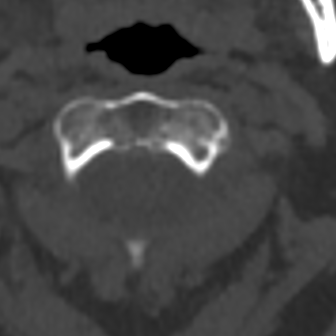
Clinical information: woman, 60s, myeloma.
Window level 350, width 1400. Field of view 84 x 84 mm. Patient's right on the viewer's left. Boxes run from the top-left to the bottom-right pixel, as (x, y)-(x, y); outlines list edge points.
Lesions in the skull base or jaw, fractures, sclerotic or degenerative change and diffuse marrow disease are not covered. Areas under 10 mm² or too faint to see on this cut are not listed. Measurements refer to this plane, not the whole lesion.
Axial CT slice, enlarged on the vertebra, conventional reconstruction; non-contrast, dual-layer spectral CT.
The slice passes through C2.
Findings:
Osteolytic lesion, 10 x 8 mm, at (121, 100)-(162, 133).
Summary: one osteolytic lesion.